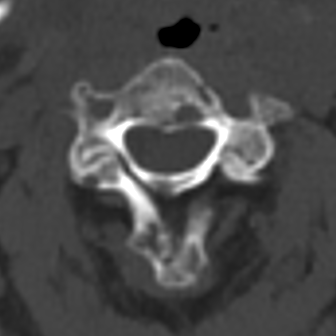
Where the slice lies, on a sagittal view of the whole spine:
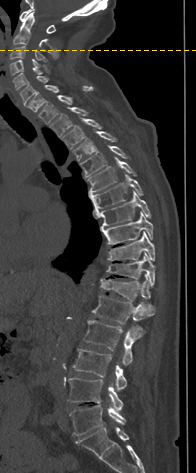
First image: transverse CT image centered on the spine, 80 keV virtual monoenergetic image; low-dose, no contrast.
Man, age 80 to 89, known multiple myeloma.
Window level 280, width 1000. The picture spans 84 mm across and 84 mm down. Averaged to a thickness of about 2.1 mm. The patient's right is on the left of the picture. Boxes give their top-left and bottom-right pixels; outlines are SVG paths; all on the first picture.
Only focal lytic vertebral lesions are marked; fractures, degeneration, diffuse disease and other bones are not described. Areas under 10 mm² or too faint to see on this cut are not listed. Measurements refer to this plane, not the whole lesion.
Levels in the slice: C2 and C3.
Lesions:
Osteolytic lesion, 7 mm, at x1=174 y1=106 x2=201 y2=121.
Summary: one osteolytic lesion.